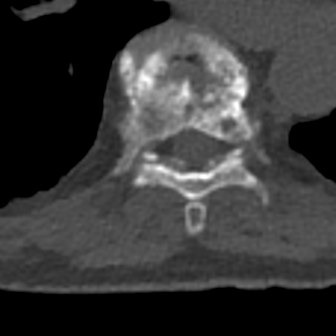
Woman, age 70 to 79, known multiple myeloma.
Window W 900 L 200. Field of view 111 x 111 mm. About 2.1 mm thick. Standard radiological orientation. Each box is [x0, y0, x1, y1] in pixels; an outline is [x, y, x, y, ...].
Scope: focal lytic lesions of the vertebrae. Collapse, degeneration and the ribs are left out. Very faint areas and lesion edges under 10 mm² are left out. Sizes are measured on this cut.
Transverse CT image centered on the spine, 80 keV virtual monoenergetic image; unenhanced low-dose dual-energy scan.
The slice lies in the thoracic spine.
The vertebra's cross-section is at [120, 47, 261, 198].
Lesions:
1.3 x 0.6 cm osteolytic lesion, outline [200, 69, 205, 73, 202, 99, 205, 102, 214, 102, 212, 107, 205, 109, 198, 106, 194, 95, 197, 88, 197, 72]. Osteolytic lesion, 0.5 x 0.4 cm, at [221, 120, 235, 132].
Summary: two osteolytic lesions. Largest: 1.3 x 0.6 cm.